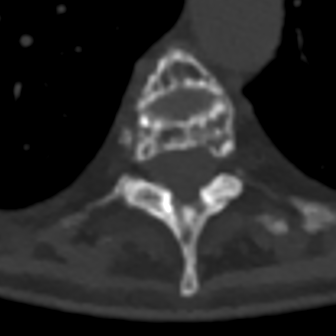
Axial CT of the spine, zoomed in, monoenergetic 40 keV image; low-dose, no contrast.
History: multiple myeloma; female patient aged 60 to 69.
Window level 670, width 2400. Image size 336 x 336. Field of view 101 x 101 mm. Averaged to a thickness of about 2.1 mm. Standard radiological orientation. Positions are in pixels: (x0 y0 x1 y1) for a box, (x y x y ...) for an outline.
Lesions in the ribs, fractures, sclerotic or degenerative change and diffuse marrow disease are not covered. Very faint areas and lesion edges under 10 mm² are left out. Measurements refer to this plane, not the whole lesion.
Thoracic spine.
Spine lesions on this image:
| Finding | Size | Location |
|---|---|---|
| focal lytic lesion | 1.2 x 0.6 cm | outline (176 62 187 62 195 66 199 75 191 77 186 74 178 77 173 74 169 83 164 86 161 83 161 73 168 72) |
| focal lytic lesion | 0.6 x 0.3 cm | (159 129 178 139) |